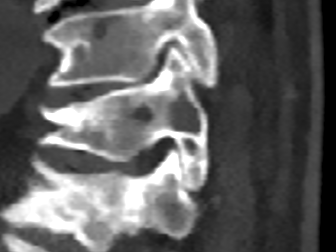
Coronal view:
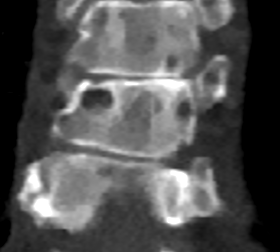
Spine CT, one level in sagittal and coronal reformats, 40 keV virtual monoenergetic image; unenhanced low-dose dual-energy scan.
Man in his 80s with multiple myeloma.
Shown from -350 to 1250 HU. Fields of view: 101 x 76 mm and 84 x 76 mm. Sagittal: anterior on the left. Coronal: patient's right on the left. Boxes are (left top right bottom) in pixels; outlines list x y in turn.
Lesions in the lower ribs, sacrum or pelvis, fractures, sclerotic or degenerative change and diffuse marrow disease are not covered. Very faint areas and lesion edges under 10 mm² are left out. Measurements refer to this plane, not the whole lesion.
Region: thoracic and lumbar spine.
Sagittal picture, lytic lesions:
- 6 x 4 mm focal lytic lesion, at (93 19 105 39).
- 6 x 5 mm focal lytic lesion, at (131 106 151 123).
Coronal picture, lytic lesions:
- 9 x 6 mm focal lytic lesion, at (83 89 111 107).
- 5 x 4 mm focal lytic lesion, at (177 101 192 118).
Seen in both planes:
Sagittal (131 106 151 123) matches coronal (177 101 192 118); AP 6 mm, transverse 5 mm, craniocaudal 5 mm.